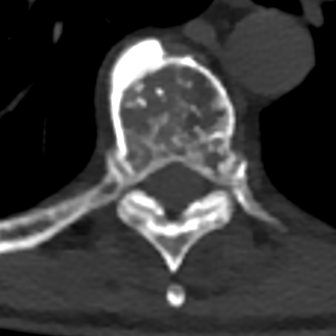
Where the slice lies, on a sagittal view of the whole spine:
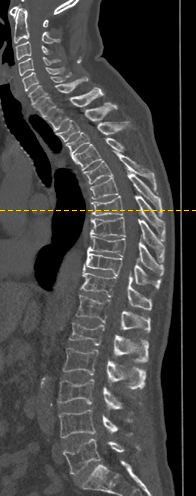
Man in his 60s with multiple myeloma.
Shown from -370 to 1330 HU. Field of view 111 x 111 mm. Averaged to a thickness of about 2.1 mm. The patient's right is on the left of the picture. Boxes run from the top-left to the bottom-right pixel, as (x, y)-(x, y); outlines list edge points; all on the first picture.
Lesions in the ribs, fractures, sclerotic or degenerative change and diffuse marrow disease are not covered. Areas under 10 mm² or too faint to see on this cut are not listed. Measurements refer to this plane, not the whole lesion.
First image: axial CT of the spine, zoomed in, monoenergetic 40 keV image; low-dose, no contrast.
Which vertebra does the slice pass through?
The slice cuts parts of T6, T7 and T8.
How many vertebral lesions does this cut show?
One lytic lesion.
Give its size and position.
34 x 22 mm lytic lesion, in 2 parts (size of the first), outline (165, 67) (175, 71) (175, 82) (183, 87) (192, 84) (183, 78) (183, 67) (204, 76) (205, 85) (213, 91) (211, 109) (222, 112) (212, 125) (206, 128) (195, 125) (193, 132) (188, 133) (185, 130) (188, 112) (200, 117) (203, 111) (179, 94) (175, 95) (175, 103) (168, 110) (148, 118) (145, 133) (140, 134) (123, 124) (120, 109) (144, 108) (146, 100) (141, 95) (144, 79) and (206, 153)-(224, 169).